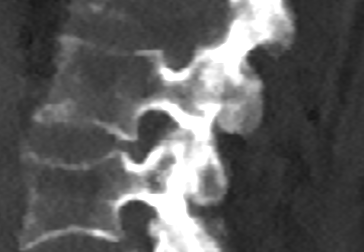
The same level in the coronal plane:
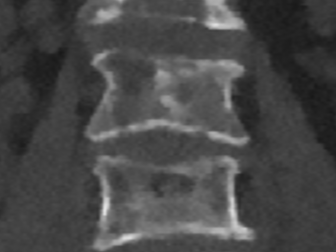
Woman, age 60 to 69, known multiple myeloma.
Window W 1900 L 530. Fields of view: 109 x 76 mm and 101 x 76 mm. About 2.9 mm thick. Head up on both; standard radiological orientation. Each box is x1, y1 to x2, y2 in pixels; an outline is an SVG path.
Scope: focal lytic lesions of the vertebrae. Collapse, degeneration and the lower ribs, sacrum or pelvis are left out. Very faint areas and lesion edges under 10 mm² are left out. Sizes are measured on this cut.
Sagittal and coronal CT close-ups of one vertebra, virtual monoenergetic reconstruction at 40 keV; non-contrast, dual-layer spectral CT.
Lumbar spine.
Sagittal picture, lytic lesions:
[{"label": "lytic lesion", "size": "26 by 21 mm", "location": "outline M81 47L100 50L107 56L144 57L149 63L152 91L145 97L135 96L118 82L111 88V120L98 118L96 112L105 105L109 95L95 94L84 83L80 71L71 68Z"}]
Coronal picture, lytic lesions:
[{"label": "lytic lesion", "size": "22 by 14 mm", "location": "outline M116 53L153 65V75L144 82L140 92L136 96L130 95L125 100L127 124H117L113 115L116 105L122 100V86L119 83V75L107 66V62L110 56Z"}]
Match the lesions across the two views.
Sagittal x1=71 y1=47 x2=153 y2=121 matches coronal x1=107 y1=53 x2=153 y2=124; AP 25 mm, transverse 14 mm, craniocaudal 22 mm.